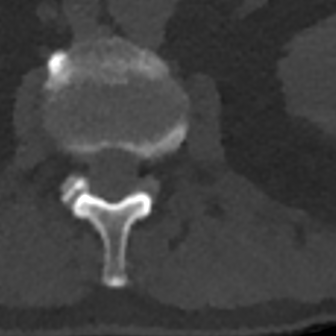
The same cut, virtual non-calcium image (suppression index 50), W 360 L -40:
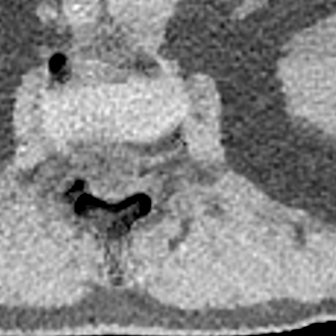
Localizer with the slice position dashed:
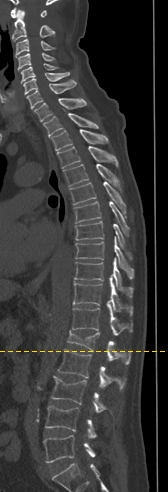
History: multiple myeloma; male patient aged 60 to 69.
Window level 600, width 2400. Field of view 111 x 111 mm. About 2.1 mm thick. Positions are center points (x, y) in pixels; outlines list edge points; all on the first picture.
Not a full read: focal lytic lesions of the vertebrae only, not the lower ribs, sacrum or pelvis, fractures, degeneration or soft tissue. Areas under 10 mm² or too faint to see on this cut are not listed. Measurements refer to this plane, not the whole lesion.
First image: axial CT of the spine, zoomed in, monoenergetic 40 keV image; low-dose technique without contrast.
The slice cuts parts of L1 and L2.
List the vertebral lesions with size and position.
No lytic lesion is recorded on this cut.